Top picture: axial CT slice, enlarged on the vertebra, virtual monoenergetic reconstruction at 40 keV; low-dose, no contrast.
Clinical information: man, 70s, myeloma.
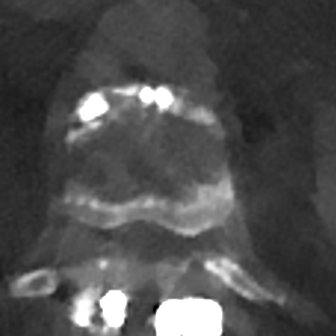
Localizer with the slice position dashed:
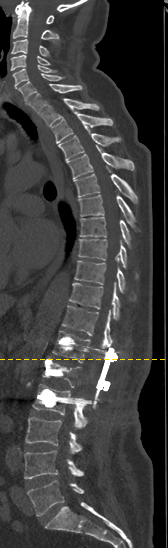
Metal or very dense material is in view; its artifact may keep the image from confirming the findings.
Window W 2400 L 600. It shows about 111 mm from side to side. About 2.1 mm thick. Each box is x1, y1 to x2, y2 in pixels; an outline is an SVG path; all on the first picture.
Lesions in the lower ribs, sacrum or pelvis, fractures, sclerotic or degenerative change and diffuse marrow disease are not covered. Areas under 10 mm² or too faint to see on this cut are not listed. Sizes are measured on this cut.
Levels in the slice: T12 and L1.
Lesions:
No lytic lesion is recorded on this cut.